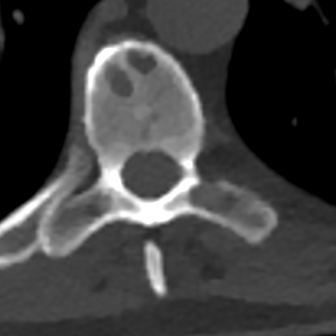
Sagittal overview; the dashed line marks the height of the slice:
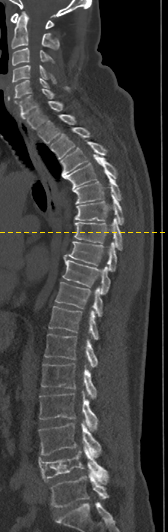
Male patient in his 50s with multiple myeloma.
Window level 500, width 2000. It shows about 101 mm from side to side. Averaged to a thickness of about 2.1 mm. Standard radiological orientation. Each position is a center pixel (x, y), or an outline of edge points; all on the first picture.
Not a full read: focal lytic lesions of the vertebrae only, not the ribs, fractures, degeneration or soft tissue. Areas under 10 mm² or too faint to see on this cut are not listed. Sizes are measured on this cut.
Top picture: transverse CT image centered on the spine, monoenergetic 40 keV image; low-dose, no contrast.
The slice cuts parts of T6 and T7.
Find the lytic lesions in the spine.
| Label | Size on this cut | Position |
|---|---|---|
| lytic lesion | 11 x 6 mm | seen as 2 separate areas, of which the first was measured, center (119, 80) and center (141, 62) |